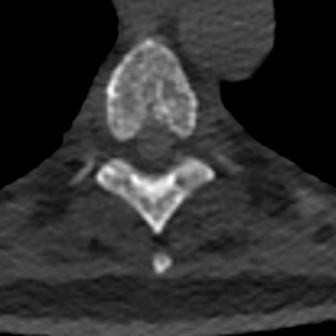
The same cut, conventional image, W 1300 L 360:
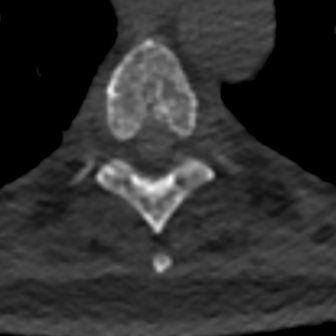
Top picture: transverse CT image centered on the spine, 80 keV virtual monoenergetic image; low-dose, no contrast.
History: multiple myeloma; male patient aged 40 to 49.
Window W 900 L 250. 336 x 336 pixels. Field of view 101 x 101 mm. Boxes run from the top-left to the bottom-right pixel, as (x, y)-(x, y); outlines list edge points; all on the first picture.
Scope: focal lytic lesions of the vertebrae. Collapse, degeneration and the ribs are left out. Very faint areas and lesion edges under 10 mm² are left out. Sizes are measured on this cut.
Region: thoracic spine.
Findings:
Osteolytic lesion, 16 x 7 mm, at (163, 80)-(188, 128).